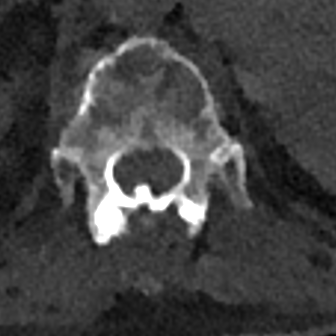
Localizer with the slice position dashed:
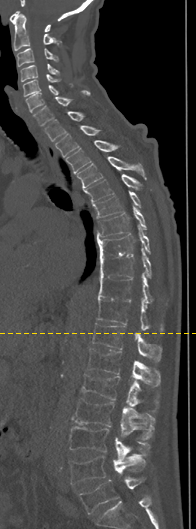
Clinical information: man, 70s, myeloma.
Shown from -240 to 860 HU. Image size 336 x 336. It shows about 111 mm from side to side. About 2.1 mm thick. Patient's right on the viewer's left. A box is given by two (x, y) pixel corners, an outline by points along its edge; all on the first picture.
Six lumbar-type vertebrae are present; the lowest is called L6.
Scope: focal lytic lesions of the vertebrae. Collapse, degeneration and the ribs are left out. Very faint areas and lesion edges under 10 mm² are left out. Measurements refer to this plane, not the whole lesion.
First image: spine CT, axial close-up, virtual monoenergetic reconstruction at 40 keV; low-dose, no contrast.
Level: T12.
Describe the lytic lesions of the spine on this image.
- Lytic lesion, 15 mm, seen as 2 separate areas, of which the first was measured, outline (135, 47) (149, 50) (153, 54) (151, 65) (153, 74) (146, 76) (138, 73) (138, 81) (114, 78) (113, 69) (122, 62) (122, 54) and outline (165, 62) (180, 63) (180, 70) (174, 73) (174, 80) (179, 86) (167, 88) (162, 98) (159, 99) (154, 91) (163, 77).